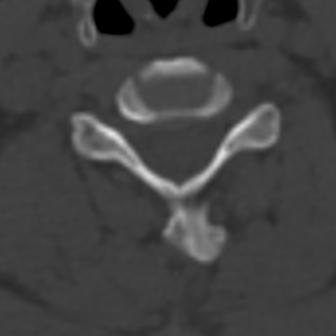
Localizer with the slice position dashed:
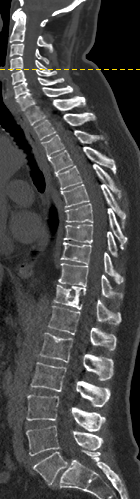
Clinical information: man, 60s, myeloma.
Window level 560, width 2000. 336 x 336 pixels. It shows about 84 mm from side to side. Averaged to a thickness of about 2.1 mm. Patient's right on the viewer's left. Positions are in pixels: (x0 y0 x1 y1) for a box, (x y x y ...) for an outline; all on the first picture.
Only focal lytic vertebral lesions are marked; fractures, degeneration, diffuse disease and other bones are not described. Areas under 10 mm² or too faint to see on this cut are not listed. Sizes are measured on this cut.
First image: axial CT of the spine, zoomed in, conventional image; low-dose, no contrast.
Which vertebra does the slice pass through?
Levels in the slice: C4 and C5.
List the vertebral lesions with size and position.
No lytic lesion was outlined on this cut.